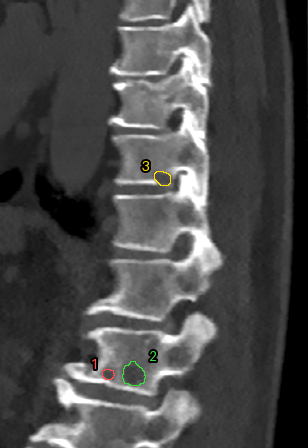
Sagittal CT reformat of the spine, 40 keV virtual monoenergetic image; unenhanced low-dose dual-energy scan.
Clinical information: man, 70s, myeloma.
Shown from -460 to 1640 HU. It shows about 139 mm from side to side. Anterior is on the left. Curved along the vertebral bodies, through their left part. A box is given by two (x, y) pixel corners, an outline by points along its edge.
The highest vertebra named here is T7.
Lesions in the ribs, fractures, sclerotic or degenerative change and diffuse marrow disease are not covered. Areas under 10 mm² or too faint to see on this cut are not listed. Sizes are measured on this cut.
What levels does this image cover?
Vertebrae in view: T7 to L2.
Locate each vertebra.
T7: (120, 0)-(210, 21); T8: (111, 6)-(210, 84); T9: (109, 58)-(208, 136); T10: (114, 116)-(208, 204); T11: (114, 175)-(219, 268); T12: (88, 241)-(215, 335); L1: (65, 314)-(206, 395); L2: (31, 378)-(195, 447)
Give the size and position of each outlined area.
1. Osteolytic lesion, 5 mm, at (103, 370)-(113, 378).
2. Osteolytic lesion, 11 mm, at (123, 362)-(144, 384).
3. Osteolytic lesion, 8 mm, at (155, 172)-(169, 184).